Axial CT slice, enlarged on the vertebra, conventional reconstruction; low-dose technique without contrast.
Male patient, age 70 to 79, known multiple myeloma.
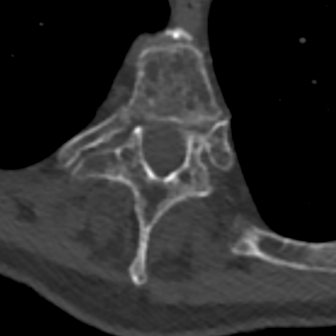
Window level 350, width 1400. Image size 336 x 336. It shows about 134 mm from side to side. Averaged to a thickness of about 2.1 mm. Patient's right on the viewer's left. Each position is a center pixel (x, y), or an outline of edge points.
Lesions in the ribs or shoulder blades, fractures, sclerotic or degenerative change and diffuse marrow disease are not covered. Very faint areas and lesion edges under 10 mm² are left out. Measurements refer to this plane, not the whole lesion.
The slice lies in the thoracic spine.
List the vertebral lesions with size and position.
0.8 x 0.5 cm osteolytic lesion, at center (151, 71). Osteolytic lesion, 0.5 x 0.3 cm, at center (150, 93). Osteolytic lesion, 1.4 x 0.8 cm, seen as 2 separate areas, of which the first was measured, center (198, 86) and center (180, 63). 1.3 x 0.9 cm osteolytic lesion, at center (153, 202).
Summary: four osteolytic lesions.